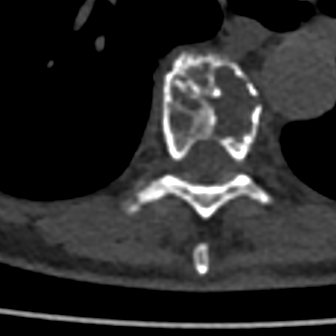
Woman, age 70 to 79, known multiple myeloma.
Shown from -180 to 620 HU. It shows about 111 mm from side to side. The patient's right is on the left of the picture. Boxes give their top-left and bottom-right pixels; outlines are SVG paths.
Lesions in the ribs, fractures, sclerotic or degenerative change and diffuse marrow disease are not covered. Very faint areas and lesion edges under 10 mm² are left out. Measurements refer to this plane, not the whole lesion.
Transverse CT image centered on the spine, conventional reconstruction; low-dose technique without contrast.
Region: thoracic spine.
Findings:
Osteolytic lesion, 25 mm, in 4 parts (size of the first), outline M221 66H227L237 78H242L246 83V91L257 99L249 114L252 125L238 139L215 133L217 117L206 99L218 98L222 94L214 81V71Z, x1=170 y1=110 x2=190 y2=130, x1=173 y1=87 x2=198 y2=109 and x1=191 y1=69 x2=207 y2=86.
In all, one osteolytic lesion on this image.